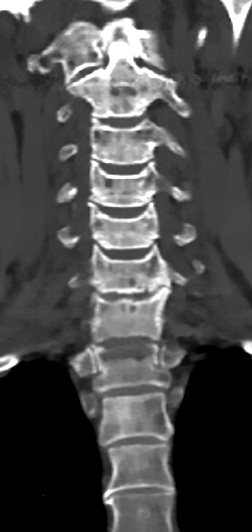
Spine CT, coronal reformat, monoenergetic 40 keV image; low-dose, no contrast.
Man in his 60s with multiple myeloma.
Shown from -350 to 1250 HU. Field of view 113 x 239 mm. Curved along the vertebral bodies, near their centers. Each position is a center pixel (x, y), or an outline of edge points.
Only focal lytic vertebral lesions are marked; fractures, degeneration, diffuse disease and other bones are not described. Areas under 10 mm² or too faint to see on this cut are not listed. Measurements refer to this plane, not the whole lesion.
The image shows C1 to T4.
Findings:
[{"label": "lytic lesion", "size": "12 mm", "location": "center (122, 91)"},
{"label": "lytic lesion", "size": "7 mm", "location": "center (145, 134)"},
{"label": "lytic lesion", "size": "4 mm", "location": "center (108, 183)"},
{"label": "lytic lesion", "size": "4 mm", "location": "center (98, 223)"},
{"label": "lytic lesion", "size": "8 mm", "location": "center (151, 264)"},
{"label": "lytic lesion", "size": "20 mm", "location": "center (122, 354)"},
{"label": "lytic lesion", "size": "14 mm", "location": "center (154, 412)"}]